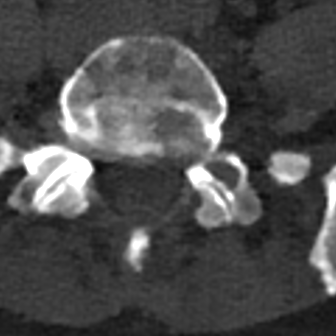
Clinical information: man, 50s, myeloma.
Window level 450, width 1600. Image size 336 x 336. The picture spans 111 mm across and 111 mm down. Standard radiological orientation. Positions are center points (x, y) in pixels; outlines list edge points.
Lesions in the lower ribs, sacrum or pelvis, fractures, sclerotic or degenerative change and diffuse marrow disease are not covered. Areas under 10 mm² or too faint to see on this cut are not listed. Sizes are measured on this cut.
Transverse CT image centered on the spine, 40 keV virtual monoenergetic image; non-contrast, dual-layer spectral CT.
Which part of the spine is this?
Lumbar spine.
This is L5.
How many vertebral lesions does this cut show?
Two osteolytic lesions.
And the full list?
- 6 x 5 mm osteolytic lesion, at center (124, 64).
- 5 x 4 mm osteolytic lesion, at center (178, 93).